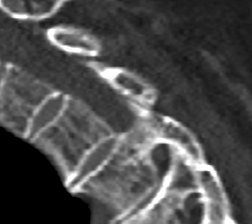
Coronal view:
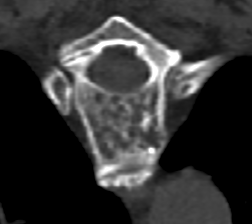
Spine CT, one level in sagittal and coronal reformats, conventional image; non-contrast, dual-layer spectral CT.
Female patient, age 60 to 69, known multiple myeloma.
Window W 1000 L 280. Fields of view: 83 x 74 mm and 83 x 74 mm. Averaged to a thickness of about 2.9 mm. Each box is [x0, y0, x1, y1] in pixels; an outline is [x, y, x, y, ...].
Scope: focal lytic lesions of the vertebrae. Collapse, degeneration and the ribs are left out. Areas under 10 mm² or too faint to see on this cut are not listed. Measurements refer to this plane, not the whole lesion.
The pictures show the thoracic spine.
The pictures are centered on T3. Neighbors in view: T1, T2, T4, T5 and T6.
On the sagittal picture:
9 by 3 mm osteolytic lesion, at [15, 87, 40, 102]. Osteolytic lesion, 13 by 6 mm, seen as 2 separate areas, of which the first was measured, outline [53, 128, 58, 129, 57, 135, 67, 142, 70, 149, 80, 149, 75, 161, 66, 160, 62, 144, 51, 136] and [71, 116, 85, 130]. 7 by 5 mm osteolytic lesion, at [98, 166, 117, 181]. Osteolytic lesion, partly visible, at [175, 209, 194, 223].
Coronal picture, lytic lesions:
Osteolytic lesion, 11 by 7 mm, seen as 6 separate areas, of which the first was measured, [128, 126, 160, 148], outline [103, 126, 112, 129, 105, 131, 102, 139, 112, 150, 111, 158, 99, 150, 99, 144, 93, 133], outline [135, 102, 144, 106, 153, 103, 154, 111, 143, 111, 138, 120, 132, 121, 127, 117, 133, 110, 130, 104], [102, 106, 124, 119], [114, 132, 127, 147] and [88, 114, 98, 127].